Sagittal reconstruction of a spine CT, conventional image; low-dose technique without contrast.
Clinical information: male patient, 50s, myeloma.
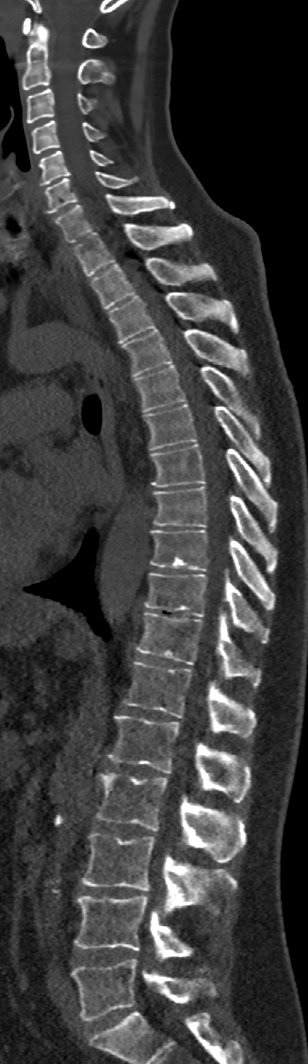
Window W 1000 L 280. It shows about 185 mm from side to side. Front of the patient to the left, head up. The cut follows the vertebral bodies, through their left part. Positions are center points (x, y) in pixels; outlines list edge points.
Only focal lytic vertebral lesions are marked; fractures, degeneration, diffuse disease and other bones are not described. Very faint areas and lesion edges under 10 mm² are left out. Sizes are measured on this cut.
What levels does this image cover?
Levels shown: C1 to L5.
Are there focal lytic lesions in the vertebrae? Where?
Osteolytic lesion, 7 x 5 mm, at center (95, 74).
Osteolytic lesion, 11 x 9 mm, at center (86, 244).
Osteolytic lesion, 11 x 5 mm, at center (206, 348).
Osteolytic lesion, 9 x 5 mm, at center (191, 460).
Osteolytic lesion, 7 x 6 mm, at center (161, 600).
Osteolytic lesion, 10 x 6 mm, at center (125, 975).